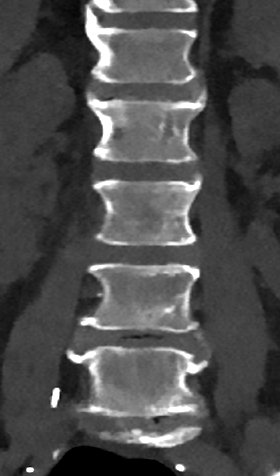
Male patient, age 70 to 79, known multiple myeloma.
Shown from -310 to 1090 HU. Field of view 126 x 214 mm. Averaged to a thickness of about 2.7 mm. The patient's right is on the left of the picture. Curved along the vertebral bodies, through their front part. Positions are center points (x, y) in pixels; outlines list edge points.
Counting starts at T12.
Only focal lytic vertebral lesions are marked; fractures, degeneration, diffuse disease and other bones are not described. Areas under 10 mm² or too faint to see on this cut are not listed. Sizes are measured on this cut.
Spine CT, coronal reformat, virtual monoenergetic reconstruction at 40 keV; unenhanced low-dose dual-energy scan.
Levels shown: T12 to L5.
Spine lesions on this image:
[{"label": "focal osteolytic lesion", "size": "0.7 x 0.4 cm", "location": "center (117, 135)"}]